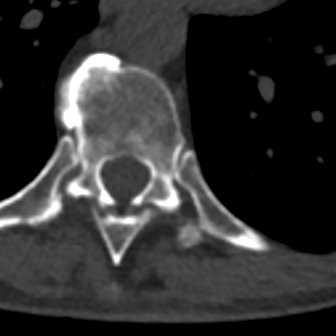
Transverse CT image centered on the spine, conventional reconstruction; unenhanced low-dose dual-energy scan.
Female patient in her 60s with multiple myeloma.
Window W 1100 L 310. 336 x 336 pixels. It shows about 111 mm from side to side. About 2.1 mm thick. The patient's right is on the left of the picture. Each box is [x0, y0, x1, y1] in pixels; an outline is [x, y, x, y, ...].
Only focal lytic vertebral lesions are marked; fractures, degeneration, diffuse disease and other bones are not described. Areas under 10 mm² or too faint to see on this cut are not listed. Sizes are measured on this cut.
The slice lies in the thoracic spine.
Vertebra: [51, 54, 198, 244].
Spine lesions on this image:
[{"label": "focal osteolytic lesion", "size": "6 x 2 mm", "location": "[165, 123, 172, 139]"}]